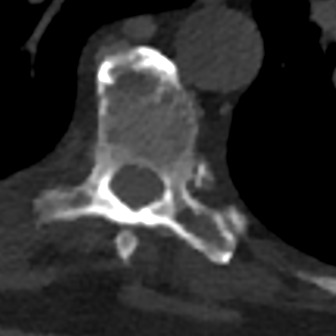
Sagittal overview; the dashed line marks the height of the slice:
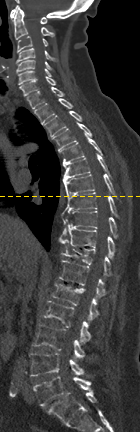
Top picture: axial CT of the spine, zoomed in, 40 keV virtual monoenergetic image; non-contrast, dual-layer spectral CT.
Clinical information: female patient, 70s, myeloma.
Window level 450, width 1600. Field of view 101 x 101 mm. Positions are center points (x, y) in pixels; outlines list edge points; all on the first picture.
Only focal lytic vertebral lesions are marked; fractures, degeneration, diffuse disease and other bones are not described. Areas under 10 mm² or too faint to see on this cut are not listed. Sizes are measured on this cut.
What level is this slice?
Levels in the slice: T7 and T8.
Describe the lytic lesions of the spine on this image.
- 12 by 7 mm focal lytic lesion, at center (137, 83).